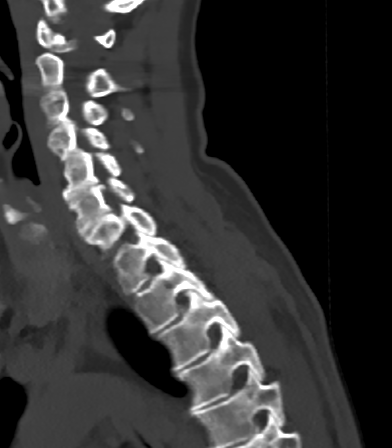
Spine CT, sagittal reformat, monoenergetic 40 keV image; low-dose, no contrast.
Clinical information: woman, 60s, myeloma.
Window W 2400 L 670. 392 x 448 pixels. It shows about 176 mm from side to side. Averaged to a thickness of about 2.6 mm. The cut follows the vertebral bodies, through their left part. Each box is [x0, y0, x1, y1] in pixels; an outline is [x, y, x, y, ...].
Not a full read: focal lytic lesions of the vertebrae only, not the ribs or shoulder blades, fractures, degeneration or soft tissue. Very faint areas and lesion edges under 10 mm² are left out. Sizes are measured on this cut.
Levels shown: C1 to T6.
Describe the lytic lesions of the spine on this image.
No lytic lesion is recorded on this cut.